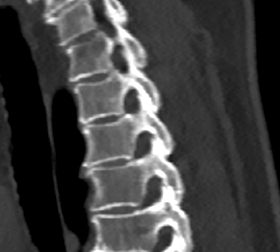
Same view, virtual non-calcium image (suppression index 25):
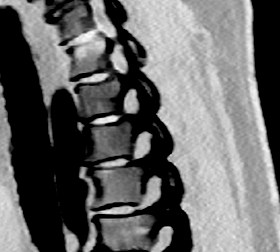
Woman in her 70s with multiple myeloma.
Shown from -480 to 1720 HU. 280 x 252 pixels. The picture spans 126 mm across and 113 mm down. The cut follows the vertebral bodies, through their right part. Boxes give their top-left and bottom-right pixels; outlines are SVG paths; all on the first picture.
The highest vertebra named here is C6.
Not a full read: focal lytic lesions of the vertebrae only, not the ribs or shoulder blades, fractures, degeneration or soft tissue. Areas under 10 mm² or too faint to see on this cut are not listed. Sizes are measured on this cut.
Top picture: sagittal CT reformat of the spine, virtual monoenergetic reconstruction at 40 keV; low-dose, no contrast.
The image shows C6 to T6.
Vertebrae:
C6: x1=28 y1=0 x2=73 y2=17; C7: x1=46 y1=0 x2=125 y2=44; T1: x1=66 y1=18 x2=146 y2=80; T2: x1=73 y1=54 x2=160 y2=122; T3: x1=83 y1=97 x2=173 y2=165; T4: x1=86 y1=140 x2=183 y2=209; T5: x1=91 y1=187 x2=191 y2=251; T6: x1=163 y1=235 x2=183 y2=251
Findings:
Focal lytic lesion, 6 by 4 mm, at x1=76 y1=47 x2=86 y2=56.
Total: one focal lytic lesion.